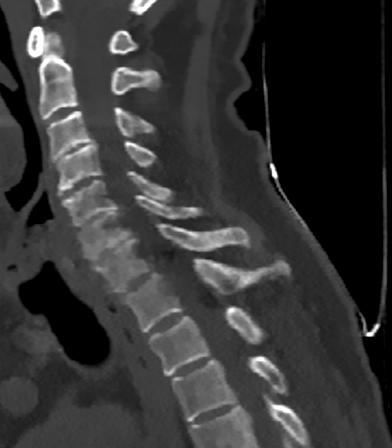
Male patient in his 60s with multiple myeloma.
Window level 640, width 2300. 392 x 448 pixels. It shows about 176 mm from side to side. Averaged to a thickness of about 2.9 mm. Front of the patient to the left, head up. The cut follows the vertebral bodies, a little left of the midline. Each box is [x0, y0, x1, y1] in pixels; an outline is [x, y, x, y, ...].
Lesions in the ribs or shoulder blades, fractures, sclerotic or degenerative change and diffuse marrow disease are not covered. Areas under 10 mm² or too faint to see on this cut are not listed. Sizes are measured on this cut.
Spine CT, sagittal reformat, 40 keV virtual monoenergetic image; low-dose technique without contrast.
Vertebrae in view: C1 to T4.
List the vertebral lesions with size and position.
Focal osteolytic lesion, 10 x 4 mm, at [101, 221, 121, 230].
Summary: one focal osteolytic lesion.